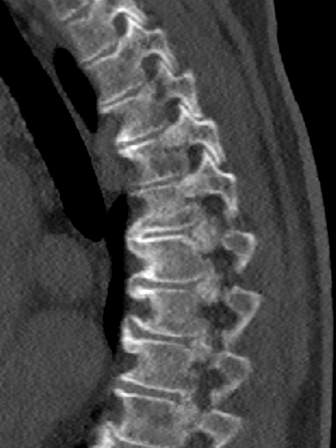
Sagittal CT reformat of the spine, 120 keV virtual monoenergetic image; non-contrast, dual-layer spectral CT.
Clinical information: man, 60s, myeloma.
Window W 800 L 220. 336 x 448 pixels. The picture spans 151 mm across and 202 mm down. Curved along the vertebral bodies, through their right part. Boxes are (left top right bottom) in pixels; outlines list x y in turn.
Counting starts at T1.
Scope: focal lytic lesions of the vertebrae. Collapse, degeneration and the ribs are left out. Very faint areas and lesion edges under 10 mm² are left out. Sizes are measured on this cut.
Vertebrae in view: T1 to T10.
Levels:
T1: (47 0 86 18)
T2: (69 0 146 60)
T3: (89 18 177 101)
T4: (102 62 203 143)
T5: (119 105 224 184)
T6: (130 153 237 234)
T7: (128 215 255 282)
T8: (126 285 261 340)
T9: (120 326 250 396)
T10: (95 390 242 447)
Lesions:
Focal lytic lesion, 0.5 x 0.4 cm, at (123 50 131 59). Focal lytic lesion, 1.0 x 0.8 cm, at (149 107 168 125). Focal lytic lesion, 1.4 x 0.7 cm, at (152 159 182 174). Focal lytic lesion, 0.6 x 0.3 cm, at (180 215 189 223). Focal lytic lesion, 1.2 x 1.0 cm, outline (153 404 164 404 168 406 168 412 170 414 168 426 153 424 154 421 149 416 157 414 161 418 164 412 163 408 150 408).
Summary: five focal lytic lesions. Largest: 1.4 x 0.7 cm.